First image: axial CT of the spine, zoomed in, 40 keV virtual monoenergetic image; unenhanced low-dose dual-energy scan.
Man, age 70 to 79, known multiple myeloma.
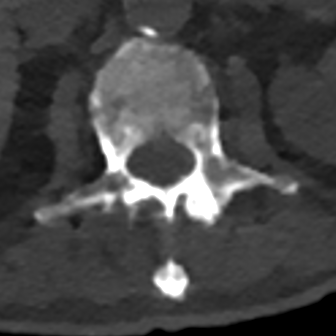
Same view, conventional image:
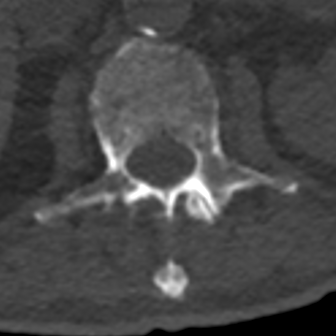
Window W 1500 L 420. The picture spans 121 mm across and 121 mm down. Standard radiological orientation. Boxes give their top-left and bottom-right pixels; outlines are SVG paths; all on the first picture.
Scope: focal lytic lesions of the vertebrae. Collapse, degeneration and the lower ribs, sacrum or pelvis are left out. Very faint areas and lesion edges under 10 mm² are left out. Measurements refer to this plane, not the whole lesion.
Region: lumbar spine.
The slice cuts parts of L1 and L2.
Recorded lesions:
- 9 x 6 mm focal osteolytic lesion, at x1=100 y1=176 x2=122 y2=191.